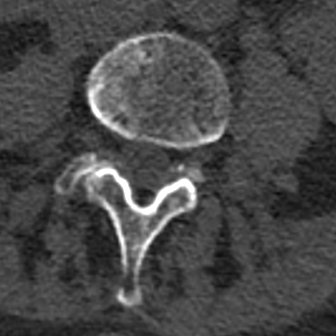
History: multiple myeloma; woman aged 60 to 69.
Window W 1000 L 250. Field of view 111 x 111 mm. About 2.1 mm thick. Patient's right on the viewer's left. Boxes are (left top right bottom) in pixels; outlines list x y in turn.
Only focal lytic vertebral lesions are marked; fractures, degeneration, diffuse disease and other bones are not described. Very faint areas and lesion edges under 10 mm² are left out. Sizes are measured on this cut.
Transverse CT image centered on the spine, conventional reconstruction; non-contrast, dual-layer spectral CT.
The slice lies in the lumbar spine.
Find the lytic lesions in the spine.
6 x 4 mm osteolytic lesion, at (121 275 133 292).
In all, one osteolytic lesion on this image.